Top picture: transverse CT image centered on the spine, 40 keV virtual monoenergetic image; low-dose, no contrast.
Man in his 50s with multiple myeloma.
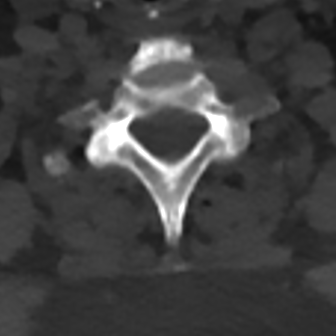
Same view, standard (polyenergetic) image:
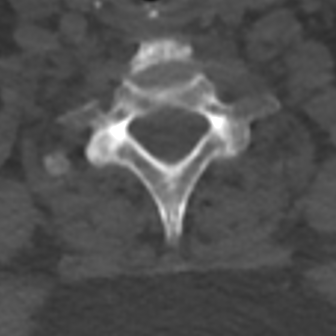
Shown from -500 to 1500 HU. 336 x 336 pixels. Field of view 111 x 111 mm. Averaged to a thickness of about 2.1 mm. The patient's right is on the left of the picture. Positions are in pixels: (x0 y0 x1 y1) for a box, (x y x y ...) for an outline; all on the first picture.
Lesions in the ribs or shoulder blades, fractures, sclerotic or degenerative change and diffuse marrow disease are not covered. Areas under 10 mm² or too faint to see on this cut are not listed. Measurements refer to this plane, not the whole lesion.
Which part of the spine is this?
Region: cervical spine.
The vertebra's cross-section is at (61 73 279 241).
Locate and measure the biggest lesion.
No lytic lesion was outlined on this cut.